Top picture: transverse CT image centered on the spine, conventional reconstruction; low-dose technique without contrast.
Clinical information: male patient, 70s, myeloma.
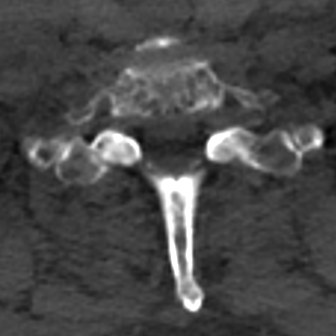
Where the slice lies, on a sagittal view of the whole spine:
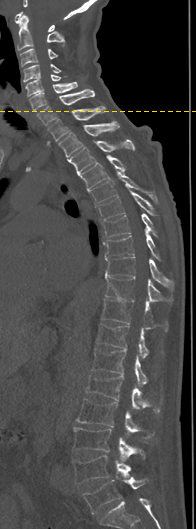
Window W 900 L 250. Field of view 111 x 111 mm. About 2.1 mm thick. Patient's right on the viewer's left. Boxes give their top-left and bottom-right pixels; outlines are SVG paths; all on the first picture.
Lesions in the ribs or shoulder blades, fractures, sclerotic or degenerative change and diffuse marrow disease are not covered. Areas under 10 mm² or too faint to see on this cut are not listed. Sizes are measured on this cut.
Levels in the slice: C7 and T1.
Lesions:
10 x 5 mm lytic lesion, outline M140 90L146 101H154L158 104L157 115H152L148 109L134 103L133 97Z. 8 x 4 mm lytic lesion, at x1=186 y1=69 x2=206 y2=88.
Total: two lytic lesions. The largest measures 10 x 5 mm.